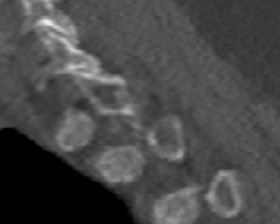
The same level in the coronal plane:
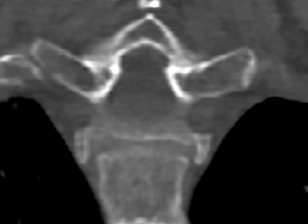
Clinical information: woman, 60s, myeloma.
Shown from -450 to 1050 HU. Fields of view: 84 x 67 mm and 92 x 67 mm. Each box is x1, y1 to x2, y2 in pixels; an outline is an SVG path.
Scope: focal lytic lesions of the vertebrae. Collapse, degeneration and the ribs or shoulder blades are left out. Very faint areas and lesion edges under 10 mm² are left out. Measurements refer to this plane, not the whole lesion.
Spine CT, one level in sagittal and coronal reformats, conventional image; unenhanced low-dose dual-energy scan.
The pictures show the cervical and thoracic spine.
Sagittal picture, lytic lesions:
[{"label": "osteolytic lesion", "size": "5 x 4 mm", "location": "x1=98 y1=88 x2=113 y2=101"}]
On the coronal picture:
[{"label": "osteolytic lesion", "size": "6 x 4 mm", "location": "x1=136 y1=199 x2=155 y2=214"}]